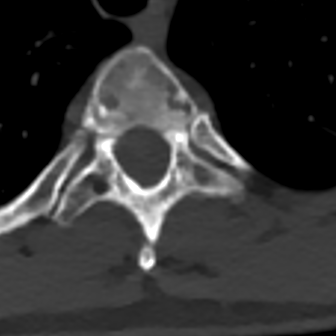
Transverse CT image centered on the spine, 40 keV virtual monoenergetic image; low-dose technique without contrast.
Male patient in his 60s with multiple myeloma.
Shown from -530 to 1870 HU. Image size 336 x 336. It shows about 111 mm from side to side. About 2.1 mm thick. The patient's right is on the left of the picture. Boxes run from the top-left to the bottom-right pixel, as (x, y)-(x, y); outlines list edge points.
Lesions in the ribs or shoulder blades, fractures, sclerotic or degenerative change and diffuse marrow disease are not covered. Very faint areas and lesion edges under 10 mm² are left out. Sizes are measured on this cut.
The slice lies in the thoracic spine.
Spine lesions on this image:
Osteolytic lesion, 6 mm, at (102, 94)-(119, 108). Osteolytic lesion, 5 mm, at (93, 180)-(104, 191).
Summary: two osteolytic lesions. The largest measures 6 mm.